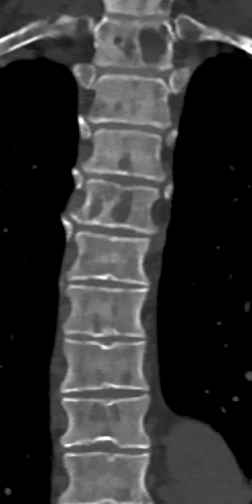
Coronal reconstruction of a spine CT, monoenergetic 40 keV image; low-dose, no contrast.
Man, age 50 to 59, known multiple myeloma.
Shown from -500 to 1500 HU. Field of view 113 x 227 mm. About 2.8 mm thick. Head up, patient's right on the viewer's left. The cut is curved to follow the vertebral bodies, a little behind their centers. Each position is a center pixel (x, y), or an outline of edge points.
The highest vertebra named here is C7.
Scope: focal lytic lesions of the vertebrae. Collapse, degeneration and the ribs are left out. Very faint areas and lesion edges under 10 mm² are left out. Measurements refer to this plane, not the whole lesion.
Levels shown: C7 to T9.
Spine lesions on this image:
[{"label": "focal osteolytic lesion", "size": "1.8 x 1.3 cm", "location": "center (152, 44)"},
{"label": "focal osteolytic lesion", "size": "0.6 x 0.5 cm", "location": "center (124, 163)"},
{"label": "focal osteolytic lesion", "size": "1.6 x 0.9 cm", "location": "in 2 parts (size of the first), center (121, 206) and outline (100, 184) (104, 184) (109, 188) (109, 199) (106, 200) (104, 198) (101, 203) (100, 212) (96, 216) (89, 218) (93, 196) (99, 192)"},
{"label": "focal osteolytic lesion", "size": "0.6 x 0.3 cm", "location": "center (125, 378)"},
{"label": "focal osteolytic lesion", "size": "0.6 x 0.3 cm", "location": "center (123, 494)"}]